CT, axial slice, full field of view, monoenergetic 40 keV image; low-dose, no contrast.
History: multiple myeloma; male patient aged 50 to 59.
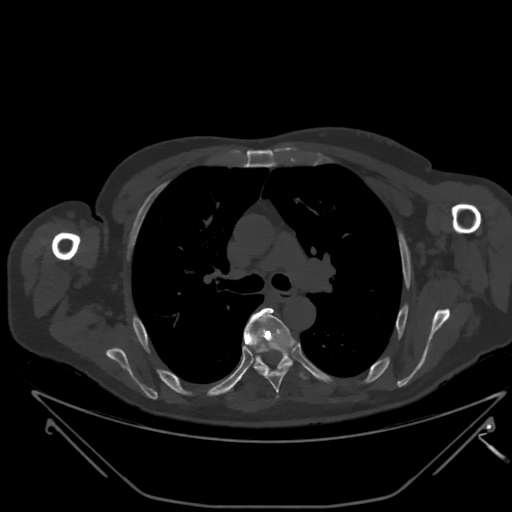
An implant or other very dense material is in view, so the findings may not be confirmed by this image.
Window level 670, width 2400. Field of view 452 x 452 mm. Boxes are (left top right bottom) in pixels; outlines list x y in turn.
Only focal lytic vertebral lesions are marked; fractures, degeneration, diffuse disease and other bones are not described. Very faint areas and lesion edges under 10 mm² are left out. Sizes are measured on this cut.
The slice lies in the thoracic spine.
Levels in the slice: T6 and T7.
T6 lies at (244 308 294 392).
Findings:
No lytic lesion was outlined on this cut.